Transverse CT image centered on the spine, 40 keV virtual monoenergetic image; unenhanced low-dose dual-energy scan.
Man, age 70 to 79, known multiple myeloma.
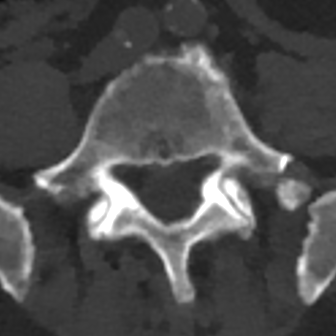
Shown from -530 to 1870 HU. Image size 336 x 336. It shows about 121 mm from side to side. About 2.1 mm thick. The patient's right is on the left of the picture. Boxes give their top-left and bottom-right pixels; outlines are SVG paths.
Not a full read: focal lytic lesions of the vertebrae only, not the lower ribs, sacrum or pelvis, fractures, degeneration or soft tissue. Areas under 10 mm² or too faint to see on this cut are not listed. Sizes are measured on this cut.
Lumbar spine.
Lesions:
No lytic lesion is recorded on this cut.